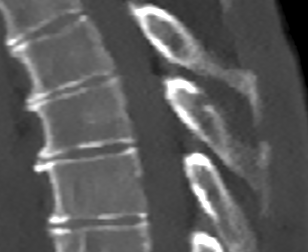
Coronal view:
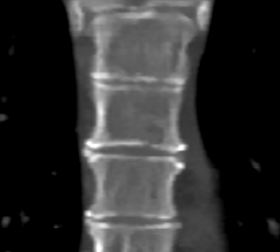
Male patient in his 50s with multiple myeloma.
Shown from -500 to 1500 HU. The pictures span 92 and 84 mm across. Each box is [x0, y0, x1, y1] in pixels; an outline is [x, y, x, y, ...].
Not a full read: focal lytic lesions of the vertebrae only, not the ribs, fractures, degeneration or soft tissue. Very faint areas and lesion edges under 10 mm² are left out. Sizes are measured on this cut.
Sagittal and coronal CT close-ups of one vertebra, 40 keV virtual monoenergetic image; low-dose technique without contrast.
Thoracic spine.
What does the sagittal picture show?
Partly shown lytic lesion, at [86, 235, 100, 251].
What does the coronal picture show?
- Partly shown lytic lesion, at [109, 235, 120, 251].